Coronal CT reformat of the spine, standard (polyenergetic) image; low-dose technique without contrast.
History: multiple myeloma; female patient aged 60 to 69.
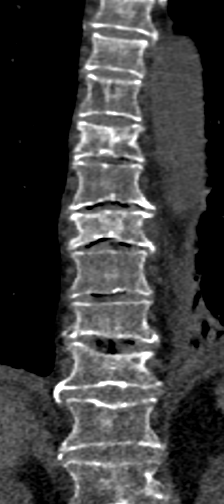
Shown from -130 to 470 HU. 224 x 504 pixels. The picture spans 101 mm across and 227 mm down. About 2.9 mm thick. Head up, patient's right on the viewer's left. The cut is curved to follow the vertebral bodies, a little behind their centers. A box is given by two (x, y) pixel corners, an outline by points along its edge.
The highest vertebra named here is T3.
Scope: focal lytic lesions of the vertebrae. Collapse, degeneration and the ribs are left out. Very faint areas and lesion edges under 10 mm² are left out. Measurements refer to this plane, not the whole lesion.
The image shows T3 to L1.
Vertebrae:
T3: (92, 0)-(155, 35)
T4: (85, 34)-(146, 76)
T5: (79, 74)-(140, 119)
T6: (75, 121)-(142, 160)
T7: (71, 162)-(151, 208)
T8: (69, 210)-(153, 248)
T9: (71, 249)-(151, 295)
T10: (64, 301)-(157, 341)
T11: (54, 342)-(160, 397)
T12: (61, 398)-(163, 450)
L1: (64, 460)-(168, 503)
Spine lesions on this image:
Focal osteolytic lesion, 9 mm, at (131, 6)-(144, 24). 11 mm focal osteolytic lesion, at (93, 83)-(104, 106). 9 mm focal osteolytic lesion, at (113, 141)-(133, 150). 10 mm focal osteolytic lesion, at (115, 177)-(131, 195). 7 mm focal osteolytic lesion, at (125, 371)-(140, 381).
Total: five focal osteolytic lesions.